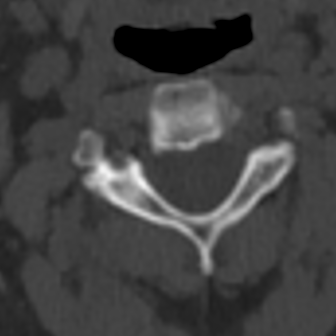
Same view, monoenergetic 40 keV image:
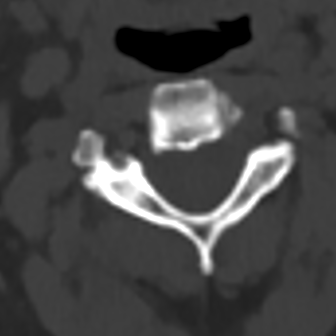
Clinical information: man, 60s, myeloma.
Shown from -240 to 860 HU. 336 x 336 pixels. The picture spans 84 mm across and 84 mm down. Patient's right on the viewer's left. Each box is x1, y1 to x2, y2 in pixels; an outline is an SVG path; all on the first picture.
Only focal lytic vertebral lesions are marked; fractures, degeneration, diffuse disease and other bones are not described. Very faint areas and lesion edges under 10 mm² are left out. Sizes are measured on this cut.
First image: transverse CT image centered on the spine, monoenergetic 120 keV image; unenhanced low-dose dual-energy scan.
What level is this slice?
This is C2.
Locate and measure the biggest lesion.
No lytic lesion is recorded on this cut.